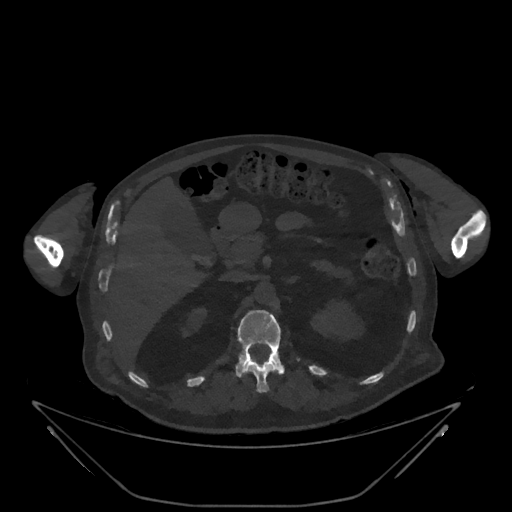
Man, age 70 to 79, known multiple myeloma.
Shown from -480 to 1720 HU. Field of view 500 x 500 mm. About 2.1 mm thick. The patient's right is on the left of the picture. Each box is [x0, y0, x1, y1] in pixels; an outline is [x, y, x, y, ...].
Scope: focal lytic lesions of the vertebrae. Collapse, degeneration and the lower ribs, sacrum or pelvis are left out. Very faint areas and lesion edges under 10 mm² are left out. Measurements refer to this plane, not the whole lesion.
Transverse CT image of the body, monoenergetic 40 keV image; non-contrast, dual-layer spectral CT.
Region: thoracic and lumbar spine.
The vertebra's cross-section is at [236, 310, 284, 376].
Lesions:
No lytic lesion was outlined on this cut.